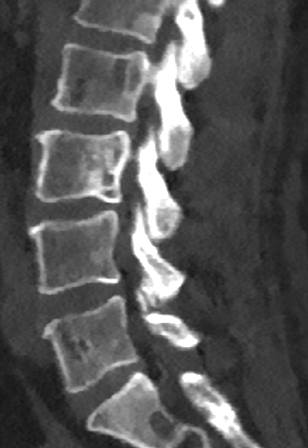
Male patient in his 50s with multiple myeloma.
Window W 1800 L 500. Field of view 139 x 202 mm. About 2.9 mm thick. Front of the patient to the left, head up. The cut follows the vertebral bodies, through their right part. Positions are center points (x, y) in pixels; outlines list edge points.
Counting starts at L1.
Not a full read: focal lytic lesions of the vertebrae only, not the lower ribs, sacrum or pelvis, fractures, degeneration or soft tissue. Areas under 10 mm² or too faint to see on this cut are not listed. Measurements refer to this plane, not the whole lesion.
Sagittal CT reformat of the spine, virtual monoenergetic reconstruction at 40 keV; low-dose technique without contrast.
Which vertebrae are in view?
Levels shown: L1 to L5.
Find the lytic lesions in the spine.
- 14 x 7 mm lytic lesion, at center (79, 91).
- 15 x 7 mm lytic lesion, at center (116, 73).
- 6 x 4 mm lytic lesion, at center (107, 177).
- 14 x 9 mm lytic lesion, outline (62, 334) (66, 334) (68, 339) (75, 343) (80, 340) (84, 341) (87, 350) (77, 349) (80, 360) (72, 358) (70, 351) (66, 349) (62, 342).